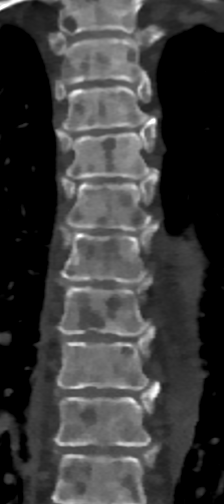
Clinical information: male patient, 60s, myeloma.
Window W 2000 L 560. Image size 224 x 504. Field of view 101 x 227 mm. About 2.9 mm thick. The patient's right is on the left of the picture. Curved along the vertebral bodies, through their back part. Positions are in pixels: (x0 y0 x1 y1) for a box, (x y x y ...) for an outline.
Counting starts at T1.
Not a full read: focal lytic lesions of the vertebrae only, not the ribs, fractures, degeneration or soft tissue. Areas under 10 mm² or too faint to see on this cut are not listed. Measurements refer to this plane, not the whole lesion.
Coronal CT reformat of the spine, virtual monoenergetic reconstruction at 40 keV; low-dose technique without contrast.
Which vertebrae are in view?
Vertebrae in view: T1 to T10.
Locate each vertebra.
T1: (58 0 141 34)
T2: (62 38 141 82)
T3: (63 87 145 130)
T4: (66 133 148 178)
T5: (66 183 148 230)
T6: (62 233 145 282)
T7: (58 287 145 334)
T8: (57 342 148 389)
T9: (53 397 150 446)
T10: (51 455 146 503)
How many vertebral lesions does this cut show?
14 focal osteolytic lesions.
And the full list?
- 7 x 6 mm focal osteolytic lesion, at (64 17 76 31).
- 4 x 4 mm focal osteolytic lesion, at (81 60 89 68).
- 5 x 3 mm focal osteolytic lesion, at (97 55 106 62).
- 5 x 3 mm focal osteolytic lesion, at (127 51 135 58).
- 15 x 7 mm focal osteolytic lesion, at (101 139 115 171).
- 9 x 6 mm focal osteolytic lesion, at (117 190 130 206).
- 6 x 4 mm focal osteolytic lesion, at (133 212 141 223).
- 22 x 9 mm focal osteolytic lesion, at (76 239 121 259).
- 14 x 11 mm focal osteolytic lesion, at (79 304 104 329).
- 11 x 7 mm focal osteolytic lesion, at (105 294 119 317).
- 5 x 3 mm focal osteolytic lesion, at (122 348 132 354).
- 9 x 7 mm focal osteolytic lesion, at (80 406 96 425).
- 15 x 9 mm focal osteolytic lesion, in 2 parts (size of the first), outline (69 465 74 465 74 467 70 469 72 473 79 474 83 478 82 482 85 485 85 490 82 494 77 494 74 489 77 485 76 481 64 480 58 477 64 474 64 467) and (83 467 91 477).
- 13 x 5 mm focal osteolytic lesion, at (122 475 138 502).